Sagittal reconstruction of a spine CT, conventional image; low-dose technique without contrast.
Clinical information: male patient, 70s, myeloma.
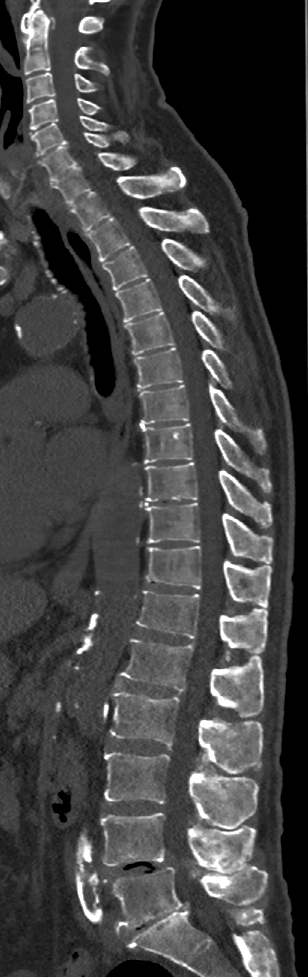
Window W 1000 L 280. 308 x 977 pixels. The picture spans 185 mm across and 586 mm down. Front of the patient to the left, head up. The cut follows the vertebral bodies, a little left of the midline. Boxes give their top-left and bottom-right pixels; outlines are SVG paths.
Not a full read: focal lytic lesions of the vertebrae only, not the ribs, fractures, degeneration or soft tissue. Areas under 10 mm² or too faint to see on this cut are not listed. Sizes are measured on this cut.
The image shows C1 to L5.
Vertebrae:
C1: x1=21 y1=7 x2=103 y2=34; C2: x1=24 y1=10 x2=108 y2=74; C3: x1=26 y1=72 x2=100 y2=102; C4: x1=29 y1=98 x2=100 y2=129; C5: x1=30 y1=116 x2=109 y2=155; C6: x1=38 y1=131 x2=127 y2=181; C7: x1=51 y1=153 x2=133 y2=204; T1: x1=71 y1=168 x2=184 y2=229; T2: x1=88 y1=208 x2=208 y2=261; T3: x1=103 y1=239 x2=202 y2=289; T4: x1=116 y1=276 x2=232 y2=321; T5: x1=125 y1=311 x2=222 y2=355; T6: x1=134 y1=347 x2=231 y2=389; T7: x1=139 y1=385 x2=266 y2=452; T8: x1=142 y1=424 x2=270 y2=491; T9: x1=145 y1=462 x2=272 y2=526; T10: x1=146 y1=503 x2=272 y2=563; T11: x1=146 y1=547 x2=270 y2=606; T12: x1=136 y1=592 x2=267 y2=658; L1: x1=120 y1=640 x2=263 y2=716; L2: x1=110 y1=693 x2=263 y2=773; L3: x1=104 y1=753 x2=258 y2=828; L4: x1=101 y1=813 x2=256 y2=873; L5: x1=112 y1=866 x2=267 y2=926
Findings:
Lytic lesion, 8 by 5 mm, at x1=151 y1=436 x2=159 y2=447.